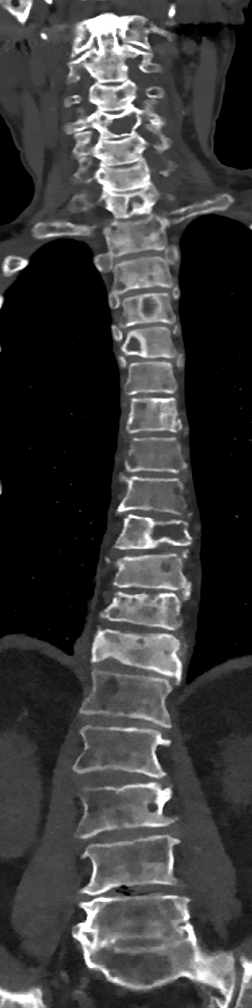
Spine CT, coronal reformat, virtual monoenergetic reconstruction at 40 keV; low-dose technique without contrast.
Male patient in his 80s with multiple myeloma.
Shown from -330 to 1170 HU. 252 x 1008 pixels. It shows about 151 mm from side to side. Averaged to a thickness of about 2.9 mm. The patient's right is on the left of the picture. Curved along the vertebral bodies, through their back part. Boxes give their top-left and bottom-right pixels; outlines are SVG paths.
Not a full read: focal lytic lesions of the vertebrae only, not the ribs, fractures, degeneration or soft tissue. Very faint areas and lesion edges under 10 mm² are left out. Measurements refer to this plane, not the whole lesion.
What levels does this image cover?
The image shows C1 to L5.
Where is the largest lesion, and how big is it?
21 by 10 mm focal osteolytic lesion, at x1=152 y1=524 x2=184 y2=540.
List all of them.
6 by 4 mm focal osteolytic lesion, at x1=135 y1=55 x2=142 y2=63.
6 by 5 mm focal osteolytic lesion, at x1=116 y1=90 x2=125 y2=99.
19 by 11 mm focal osteolytic lesion, at x1=107 y1=114 x2=136 y2=134.
5 by 3 mm focal osteolytic lesion, at x1=100 y1=200 x2=105 y2=205.
12 by 7 mm focal osteolytic lesion, at x1=127 y1=197 x2=144 y2=212.
5 by 4 mm focal osteolytic lesion, at x1=117 y1=282 x2=124 y2=288.
12 by 9 mm focal osteolytic lesion, at x1=142 y1=298 x2=157 y2=316.
10 by 8 mm focal osteolytic lesion, at x1=127 y1=337 x2=139 y2=351.
4 by 3 mm focal osteolytic lesion, at x1=139 y1=403 x2=144 y2=408.
7 by 5 mm focal osteolytic lesion, at x1=127 y1=456 x2=135 y2=466.
8 by 6 mm focal osteolytic lesion, at x1=170 y1=458 x2=180 y2=468.
5 by 4 mm focal osteolytic lesion, at x1=173 y1=488 x2=180 y2=494.
21 by 10 mm focal osteolytic lesion, at x1=152 y1=524 x2=184 y2=540.
6 by 5 mm focal osteolytic lesion, at x1=161 y1=563 x2=170 y2=571.
11 by 10 mm focal osteolytic lesion, at x1=101 y1=679 x2=118 y2=695.
11 by 7 mm focal osteolytic lesion, at x1=78 y1=750 x2=92 y2=767.
9 by 6 mm focal osteolytic lesion, at x1=88 y1=798 x2=97 y2=811.
7 by 5 mm focal osteolytic lesion, at x1=148 y1=803 x2=157 y2=811.
7 by 4 mm focal osteolytic lesion, at x1=155 y1=848 x2=164 y2=854.